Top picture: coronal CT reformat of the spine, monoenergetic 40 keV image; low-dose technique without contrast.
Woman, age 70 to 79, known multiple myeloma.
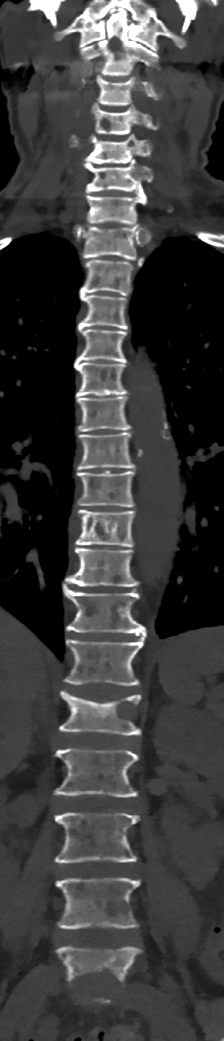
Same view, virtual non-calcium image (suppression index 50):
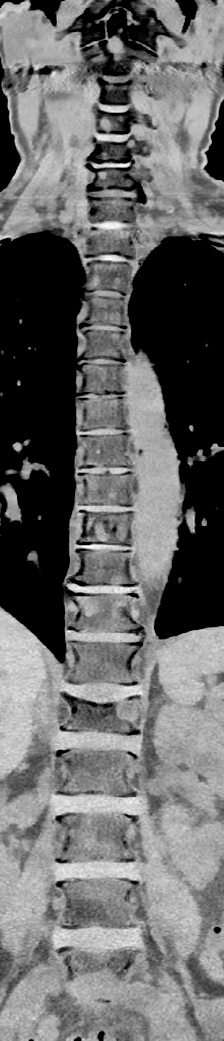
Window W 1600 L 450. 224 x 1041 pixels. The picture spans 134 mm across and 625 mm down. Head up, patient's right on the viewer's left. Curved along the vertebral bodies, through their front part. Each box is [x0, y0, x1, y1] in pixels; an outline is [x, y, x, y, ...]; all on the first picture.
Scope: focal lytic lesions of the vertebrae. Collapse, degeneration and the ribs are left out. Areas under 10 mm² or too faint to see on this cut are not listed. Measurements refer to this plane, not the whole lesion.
Vertebrae in view: C1 to L5.
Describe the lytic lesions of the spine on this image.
Focal lytic lesion, 1.4 x 0.9 cm, at [108, 37, 123, 59]. Focal lytic lesion, 0.8 x 0.6 cm, at [100, 118, 111, 130]. 0.5 x 0.3 cm focal lytic lesion, at [99, 173, 106, 178]. Focal lytic lesion, 0.8 x 0.5 cm, at [91, 275, 99, 286]. 0.6 x 0.4 cm focal lytic lesion, at [112, 278, 119, 286]. 0.5 x 0.3 cm focal lytic lesion, at [114, 312, 119, 320]. 0.9 x 0.5 cm focal lytic lesion, at [104, 347, 117, 355]. Focal lytic lesion, 0.7 x 0.4 cm, seen as 2 separate areas, of which the first was measured, [100, 370, 106, 380] and [110, 369, 116, 379]. 0.6 x 0.4 cm focal lytic lesion, at [89, 411, 96, 418]. 0.7 x 0.6 cm focal lytic lesion, at [89, 478, 99, 489]. 0.6 x 0.3 cm focal lytic lesion, at [109, 490, 115, 497]. 0.7 x 0.4 cm focal lytic lesion, at [95, 524, 103, 534]. 0.6 x 0.5 cm focal lytic lesion, at [112, 575, 120, 583]. 1.2 x 0.8 cm focal lytic lesion, at [81, 599, 96, 616]. Focal lytic lesion, 1.6 x 0.6 cm, at [109, 603, 118, 628]. Focal lytic lesion, 0.6 x 0.4 cm, seen as 3 separate areas, of which the first was measured, [88, 667, 94, 675], [105, 662, 110, 670] and [78, 666, 84, 671]. 1.3 x 1.1 cm focal lytic lesion, at [115, 701, 132, 720]. Focal lytic lesion, 1.0 x 0.7 cm, at [80, 833, 94, 846]. Focal lytic lesion, 0.6 x 0.5 cm, at [76, 882, 83, 890]. Focal lytic lesion, 1.0 x 0.8 cm, at [105, 902, 118, 916]. Focal lytic lesion, 2.7 x 1.0 cm, outline [103, 969, 108, 969, 111, 973, 115, 975, 117, 979, 110, 980, 101, 985, 88, 988, 80, 988, 76, 986, 72, 981, 77, 976, 99, 972].
Total: 21 focal lytic lesions. Largest: 2.7 x 1.0 cm.